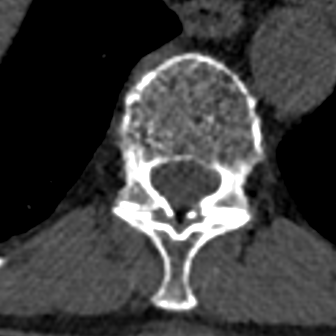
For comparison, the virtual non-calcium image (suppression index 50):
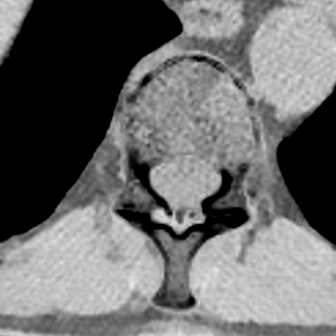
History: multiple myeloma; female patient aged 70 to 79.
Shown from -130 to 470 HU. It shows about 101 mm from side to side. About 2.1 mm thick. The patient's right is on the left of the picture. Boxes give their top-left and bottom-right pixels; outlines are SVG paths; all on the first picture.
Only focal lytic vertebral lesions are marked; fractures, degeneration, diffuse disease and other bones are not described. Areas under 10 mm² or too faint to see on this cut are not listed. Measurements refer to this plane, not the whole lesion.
Top picture: axial CT of the spine, zoomed in, conventional image; unenhanced low-dose dual-energy scan.
Thoracic spine.
Vertebra: x1=118 y1=53 x2=262 y2=220.
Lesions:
9 x 7 mm focal lytic lesion, at x1=212 y1=75 x2=237 y2=104.
Total: one focal lytic lesion.